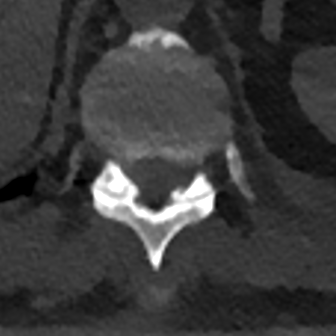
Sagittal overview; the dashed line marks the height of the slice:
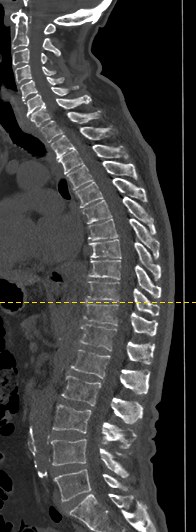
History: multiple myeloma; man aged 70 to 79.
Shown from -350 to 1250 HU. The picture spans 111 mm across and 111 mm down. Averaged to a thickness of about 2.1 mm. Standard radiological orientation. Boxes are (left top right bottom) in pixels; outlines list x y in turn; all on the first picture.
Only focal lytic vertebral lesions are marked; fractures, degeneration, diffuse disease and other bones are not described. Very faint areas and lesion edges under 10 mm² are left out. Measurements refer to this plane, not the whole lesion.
Top picture: transverse CT image centered on the spine, virtual monoenergetic reconstruction at 40 keV; non-contrast, dual-layer spectral CT.
Levels in the slice: T10 and T11.
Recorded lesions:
No focal lytic lesion is marked on this image.